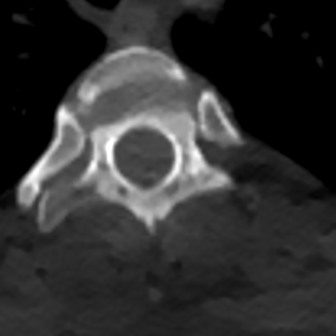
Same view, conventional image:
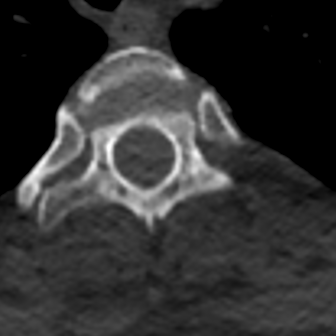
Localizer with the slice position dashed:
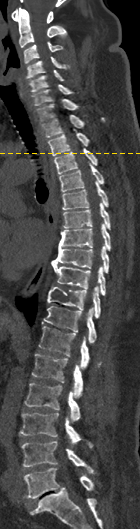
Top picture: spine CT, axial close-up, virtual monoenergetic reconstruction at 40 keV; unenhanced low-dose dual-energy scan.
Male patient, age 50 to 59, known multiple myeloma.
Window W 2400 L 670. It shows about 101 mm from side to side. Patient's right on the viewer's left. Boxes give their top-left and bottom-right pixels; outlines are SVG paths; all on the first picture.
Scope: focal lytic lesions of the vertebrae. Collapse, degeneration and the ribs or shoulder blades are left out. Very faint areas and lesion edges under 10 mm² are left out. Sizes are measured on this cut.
Levels in the slice: T2 and T3.
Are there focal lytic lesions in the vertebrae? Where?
No focal lytic lesion is marked on this image.